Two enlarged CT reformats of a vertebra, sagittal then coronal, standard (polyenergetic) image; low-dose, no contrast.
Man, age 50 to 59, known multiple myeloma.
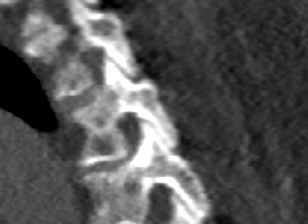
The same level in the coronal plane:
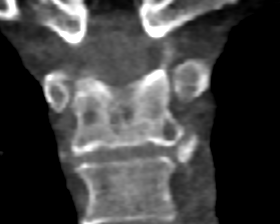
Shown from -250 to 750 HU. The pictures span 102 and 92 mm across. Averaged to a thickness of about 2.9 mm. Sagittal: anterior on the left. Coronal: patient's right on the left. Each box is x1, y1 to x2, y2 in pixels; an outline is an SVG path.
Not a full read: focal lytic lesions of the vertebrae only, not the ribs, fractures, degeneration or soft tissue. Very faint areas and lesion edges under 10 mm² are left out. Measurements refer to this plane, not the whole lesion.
Thoracic spine.
The pictures are centered on T3. Neighbors in view: T1, T2, T4 and T5.
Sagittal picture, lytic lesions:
- Focal lytic lesion, 7 x 5 mm, at x1=94 y1=139 x2=111 y2=154.
- Focal lytic lesion, 4 x 3 mm, at x1=124 y1=181 x2=136 y2=191.
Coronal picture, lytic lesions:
Focal lytic lesion, 4 x 3 mm, at x1=84 y1=112 x2=94 y2=123.
Focal lytic lesion, 6 x 4 mm, at x1=163 y1=123 x2=174 y2=139.
Focal lytic lesion, 6 x 3 mm, at x1=100 y1=177 x2=109 y2=194.
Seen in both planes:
Sagittal x1=94 y1=139 x2=111 y2=154 matches coronal x1=163 y1=123 x2=174 y2=139; AP 6 mm, transverse 4 mm, craniocaudal 5 mm.